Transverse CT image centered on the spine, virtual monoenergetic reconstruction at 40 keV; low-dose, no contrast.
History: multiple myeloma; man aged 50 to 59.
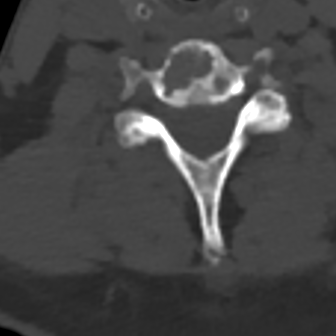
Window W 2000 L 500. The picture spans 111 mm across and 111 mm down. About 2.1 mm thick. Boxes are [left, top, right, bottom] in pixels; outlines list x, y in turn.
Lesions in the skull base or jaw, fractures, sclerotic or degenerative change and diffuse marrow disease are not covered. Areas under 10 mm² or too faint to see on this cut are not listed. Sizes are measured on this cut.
Cervical spine.
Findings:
[{"label": "lytic lesion", "size": "19 mm", "location": "in 2 parts (size of the first), [165, 51, 211, 94] and [215, 78, 228, 88]"}]